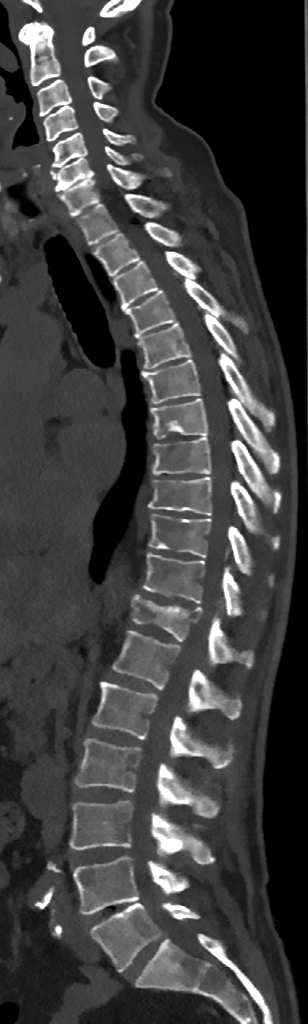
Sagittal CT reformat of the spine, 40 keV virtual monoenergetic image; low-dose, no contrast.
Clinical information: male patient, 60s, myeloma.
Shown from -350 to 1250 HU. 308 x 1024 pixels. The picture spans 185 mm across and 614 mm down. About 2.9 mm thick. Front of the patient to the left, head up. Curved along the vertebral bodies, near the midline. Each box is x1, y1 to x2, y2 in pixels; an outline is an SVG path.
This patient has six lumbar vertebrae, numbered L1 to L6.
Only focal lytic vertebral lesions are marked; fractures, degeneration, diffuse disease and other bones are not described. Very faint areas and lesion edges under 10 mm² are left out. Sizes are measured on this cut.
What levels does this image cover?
Vertebrae in view: C1 to L6.
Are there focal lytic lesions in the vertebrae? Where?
10 by 5 mm osteolytic lesion, at x1=59 y1=146 x2=69 y2=161.
10 by 7 mm osteolytic lesion, at x1=69 y1=192 x2=82 y2=207.
7 by 5 mm osteolytic lesion, at x1=165 y1=444 x2=174 y2=452.